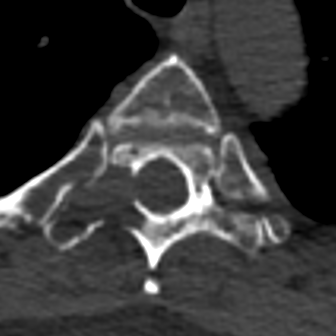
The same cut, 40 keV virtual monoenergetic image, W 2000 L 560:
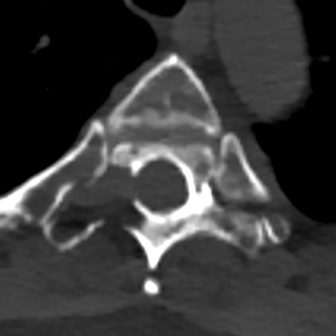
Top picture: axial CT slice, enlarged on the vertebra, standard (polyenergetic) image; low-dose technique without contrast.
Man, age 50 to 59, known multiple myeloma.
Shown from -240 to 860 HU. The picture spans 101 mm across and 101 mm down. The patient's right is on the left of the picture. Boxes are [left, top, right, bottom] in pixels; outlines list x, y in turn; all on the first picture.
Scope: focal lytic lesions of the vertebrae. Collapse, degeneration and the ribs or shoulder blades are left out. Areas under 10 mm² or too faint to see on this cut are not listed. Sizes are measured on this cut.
Thoracic spine.
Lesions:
24 x 14 mm osteolytic lesion, outline [168, 69, 181, 69, 187, 85, 183, 90, 188, 94, 199, 93, 207, 111, 203, 115, 197, 115, 187, 109, 175, 109, 170, 104, 170, 92, 165, 90, 158, 97, 163, 106, 161, 109, 146, 106, 139, 112, 127, 115, 126, 111, 135, 104, 135, 99, 150, 90, 155, 79]; attenuation near 70 HU.
In all, one osteolytic lesion on this image.